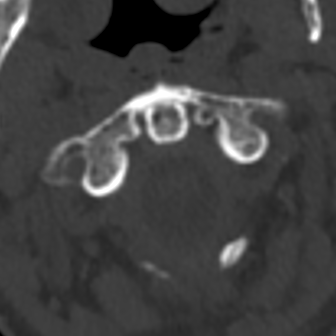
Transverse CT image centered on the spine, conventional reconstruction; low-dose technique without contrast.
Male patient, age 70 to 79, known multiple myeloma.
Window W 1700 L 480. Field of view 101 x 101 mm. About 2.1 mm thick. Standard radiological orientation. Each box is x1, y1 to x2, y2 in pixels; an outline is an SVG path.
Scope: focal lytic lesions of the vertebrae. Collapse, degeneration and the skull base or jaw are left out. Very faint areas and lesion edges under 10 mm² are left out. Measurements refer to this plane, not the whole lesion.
Levels in the slice: C1 and C2.
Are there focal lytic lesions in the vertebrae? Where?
No focal lytic lesion is marked on this image.